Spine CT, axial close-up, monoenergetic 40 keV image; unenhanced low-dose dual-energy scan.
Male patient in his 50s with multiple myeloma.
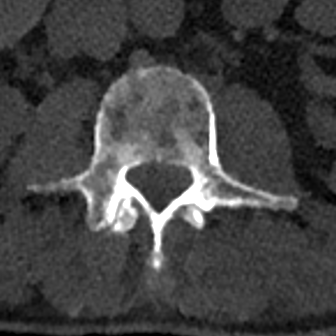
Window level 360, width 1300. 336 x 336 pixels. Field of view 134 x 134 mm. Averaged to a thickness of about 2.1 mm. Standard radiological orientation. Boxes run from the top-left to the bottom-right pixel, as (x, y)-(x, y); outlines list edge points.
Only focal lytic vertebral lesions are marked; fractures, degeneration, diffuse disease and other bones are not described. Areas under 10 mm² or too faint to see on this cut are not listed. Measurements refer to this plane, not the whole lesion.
Lumbar spine.
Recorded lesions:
Focal osteolytic lesion, 15 x 8 mm, outline (118, 104) (122, 104) (125, 107) (125, 125) (128, 129) (116, 141) (108, 133) (106, 107) (112, 109). 10 x 7 mm focal osteolytic lesion, at (156, 125)-(176, 147). Focal osteolytic lesion, 21 x 8 mm, outline (192, 95) (197, 96) (202, 104) (202, 111) (208, 114) (208, 124) (206, 126) (208, 144) (201, 147) (193, 141) (191, 135) (198, 128) (196, 121) (198, 115) (189, 109). 13 x 3 mm focal osteolytic lesion, at (219, 183)-(250, 196).
Summary: four focal osteolytic lesions. Largest: 21 x 8 mm.